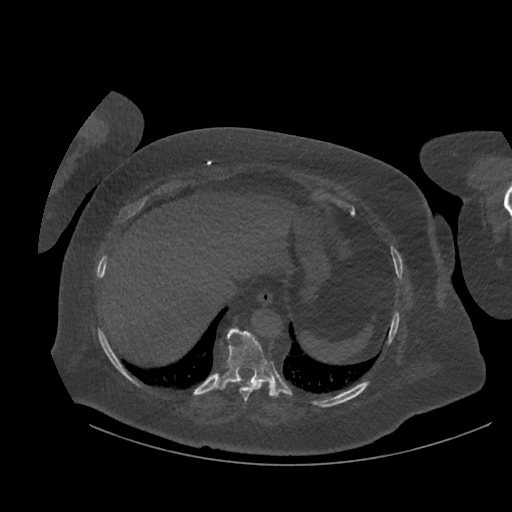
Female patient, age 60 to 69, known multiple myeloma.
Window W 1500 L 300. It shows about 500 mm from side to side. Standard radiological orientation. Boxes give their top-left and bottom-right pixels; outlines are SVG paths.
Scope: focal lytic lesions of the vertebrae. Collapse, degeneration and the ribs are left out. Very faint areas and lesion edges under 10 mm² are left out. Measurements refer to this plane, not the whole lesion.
Transverse CT image of the body, conventional image; low-dose technique without contrast.
Thoracic spine.
Vertebra: x1=215 y1=328 x2=277 y2=396.
Recorded lesions:
1.4 x 1.2 cm focal osteolytic lesion, at x1=229 y1=334 x2=242 y2=346.
1.3 x 0.5 cm focal osteolytic lesion, at x1=256 y1=351 x2=261 y2=363.